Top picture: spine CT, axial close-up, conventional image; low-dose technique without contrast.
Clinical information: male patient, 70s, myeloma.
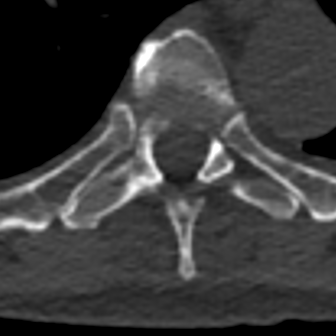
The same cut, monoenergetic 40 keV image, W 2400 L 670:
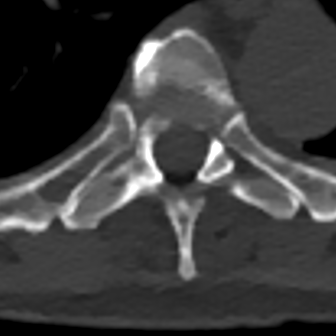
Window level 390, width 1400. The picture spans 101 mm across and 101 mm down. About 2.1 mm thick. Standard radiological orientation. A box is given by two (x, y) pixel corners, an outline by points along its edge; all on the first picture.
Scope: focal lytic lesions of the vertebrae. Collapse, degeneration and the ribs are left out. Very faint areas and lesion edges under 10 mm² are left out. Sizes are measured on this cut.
The slice lies in the thoracic spine.
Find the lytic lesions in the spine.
No lytic lesion was outlined on this cut.